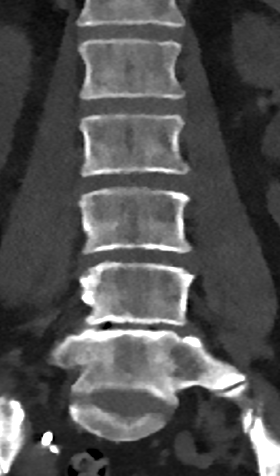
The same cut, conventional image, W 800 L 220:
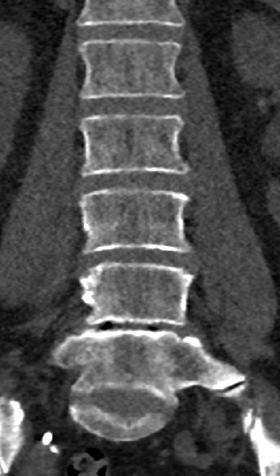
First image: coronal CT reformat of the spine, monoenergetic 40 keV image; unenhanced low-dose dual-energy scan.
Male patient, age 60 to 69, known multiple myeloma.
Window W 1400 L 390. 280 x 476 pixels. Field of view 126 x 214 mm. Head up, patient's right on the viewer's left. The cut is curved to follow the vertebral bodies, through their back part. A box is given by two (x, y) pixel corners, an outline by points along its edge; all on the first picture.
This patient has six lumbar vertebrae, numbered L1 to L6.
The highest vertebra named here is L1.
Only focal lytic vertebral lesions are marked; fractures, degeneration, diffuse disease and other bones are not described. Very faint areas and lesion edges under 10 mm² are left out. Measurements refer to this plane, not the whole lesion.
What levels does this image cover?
Levels shown: L1 to L6.
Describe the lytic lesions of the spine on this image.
No lytic lesion was outlined on this cut.